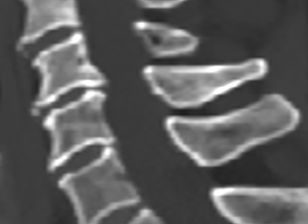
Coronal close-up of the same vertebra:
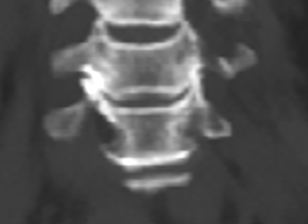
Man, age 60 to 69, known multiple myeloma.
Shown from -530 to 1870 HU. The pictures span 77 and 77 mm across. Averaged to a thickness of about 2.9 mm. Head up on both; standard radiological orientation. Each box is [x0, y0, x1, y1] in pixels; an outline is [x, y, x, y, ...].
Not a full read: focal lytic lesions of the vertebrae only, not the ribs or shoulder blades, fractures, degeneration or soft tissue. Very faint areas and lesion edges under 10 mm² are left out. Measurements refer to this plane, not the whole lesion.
Two enlarged CT reformats of a vertebra, sagittal then coronal, virtual monoenergetic reconstruction at 40 keV; unenhanced low-dose dual-energy scan.
Cervical and thoracic spine.
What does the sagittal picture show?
No lytic lesion was outlined on this cut.
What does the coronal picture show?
No lytic lesion was outlined on this cut.